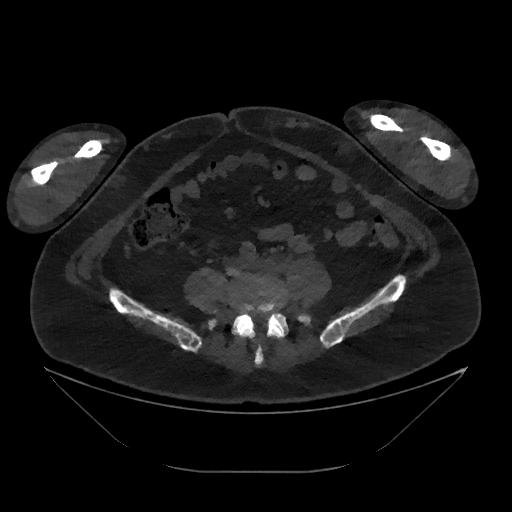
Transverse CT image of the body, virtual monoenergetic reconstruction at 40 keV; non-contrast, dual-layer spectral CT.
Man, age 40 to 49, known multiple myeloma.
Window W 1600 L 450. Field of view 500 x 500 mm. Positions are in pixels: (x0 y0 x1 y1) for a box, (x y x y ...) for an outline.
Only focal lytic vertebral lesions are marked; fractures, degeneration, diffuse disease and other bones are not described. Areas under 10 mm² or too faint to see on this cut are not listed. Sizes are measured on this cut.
Lumbar spine.
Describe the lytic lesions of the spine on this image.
No lytic lesion is recorded on this cut.